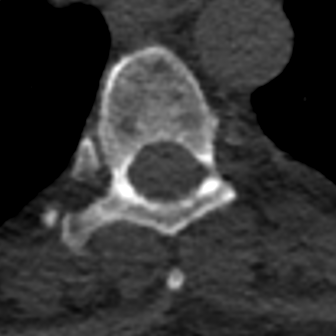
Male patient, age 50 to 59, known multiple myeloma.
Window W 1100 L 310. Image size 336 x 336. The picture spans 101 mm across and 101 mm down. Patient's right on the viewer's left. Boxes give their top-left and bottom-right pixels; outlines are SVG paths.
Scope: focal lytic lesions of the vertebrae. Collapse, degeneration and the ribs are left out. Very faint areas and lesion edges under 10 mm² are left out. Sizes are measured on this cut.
Spine CT, axial close-up, conventional reconstruction; low-dose technique without contrast.
The slice lies in the thoracic spine.
Level: T5.
Vertebra: x1=63 y1=47 x2=234 y2=248.
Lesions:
Osteolytic lesion, 6 x 4 mm, at x1=121 y1=116 x2=136 y2=134. 6 x 4 mm osteolytic lesion, at x1=180 y1=113 x2=198 y2=125.
Total: two osteolytic lesions.